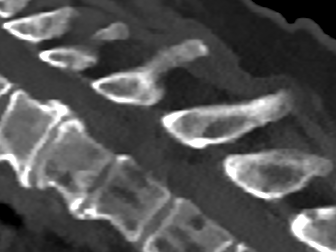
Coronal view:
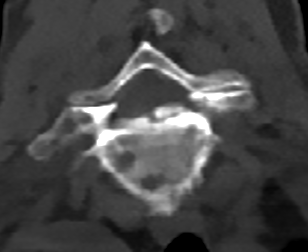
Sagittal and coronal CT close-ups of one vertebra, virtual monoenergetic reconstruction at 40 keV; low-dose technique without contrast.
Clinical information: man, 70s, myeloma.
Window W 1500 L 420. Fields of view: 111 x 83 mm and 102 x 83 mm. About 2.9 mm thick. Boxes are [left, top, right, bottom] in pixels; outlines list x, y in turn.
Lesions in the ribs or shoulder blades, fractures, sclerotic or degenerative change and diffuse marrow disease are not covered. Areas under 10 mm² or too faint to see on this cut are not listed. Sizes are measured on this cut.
Cervical and thoracic spine.
Centered on C7. Also in view: C4, C5, C6, T1, T2 and T3.
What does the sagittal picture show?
Lytic lesion, 0.5 x 0.4 cm, at [58, 172, 71, 186].
Lytic lesion, 1.1 x 0.4 cm, at [114, 187, 141, 208].
Lytic lesion, partly visible, seen as 2 separate areas, [172, 228, 201, 251] and [155, 240, 176, 251].
Lytic lesion, 0.5 x 0.4 cm, at [190, 216, 204, 230].
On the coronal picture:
- Lytic lesion, 0.8 x 0.6 cm, at [115, 151, 134, 171].
- Lytic lesion, 0.9 x 0.5 cm, at [141, 174, 167, 190].
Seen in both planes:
Sagittal [58, 172, 71, 186] matches coronal [141, 174, 167, 190].